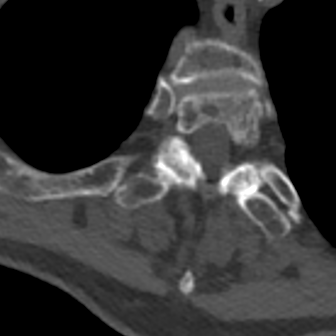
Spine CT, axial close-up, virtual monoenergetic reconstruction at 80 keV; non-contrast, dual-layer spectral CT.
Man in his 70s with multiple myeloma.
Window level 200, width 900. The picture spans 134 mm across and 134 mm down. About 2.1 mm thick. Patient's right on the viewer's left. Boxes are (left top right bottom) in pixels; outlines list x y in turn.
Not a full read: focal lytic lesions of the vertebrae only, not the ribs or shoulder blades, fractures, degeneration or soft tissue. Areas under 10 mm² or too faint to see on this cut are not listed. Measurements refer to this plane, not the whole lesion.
Thoracic spine.
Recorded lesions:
| Label | Size on this cut | Position |
|---|---|---|
| focal lytic lesion | 8 x 5 mm | (183 109 196 127) |
| focal lytic lesion | 7 x 5 mm | (201 104 218 117) |